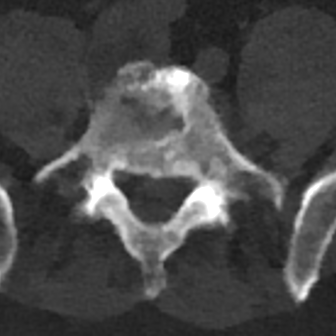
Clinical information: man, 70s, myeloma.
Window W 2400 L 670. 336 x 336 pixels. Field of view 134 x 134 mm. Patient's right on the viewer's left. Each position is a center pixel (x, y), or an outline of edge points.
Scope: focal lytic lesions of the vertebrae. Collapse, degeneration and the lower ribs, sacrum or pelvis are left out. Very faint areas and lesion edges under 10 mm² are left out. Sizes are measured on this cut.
Axial CT slice, enlarged on the vertebra, virtual monoenergetic reconstruction at 40 keV; unenhanced low-dose dual-energy scan.
Lumbar spine.
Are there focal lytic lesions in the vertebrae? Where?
| Finding | Size | Location |
|---|---|---|
| focal lytic lesion | 9 x 6 mm | center (69, 169) |
| focal lytic lesion | 27 x 10 mm | outline (123, 97) (137, 100) (138, 105) (148, 117) (154, 117) (159, 112) (167, 110) (172, 117) (181, 117) (184, 125) (179, 130) (172, 128) (167, 121) (159, 121) (149, 128) (143, 122) (139, 124) (134, 119) (136, 112) (128, 104) (121, 102) |